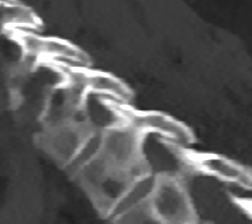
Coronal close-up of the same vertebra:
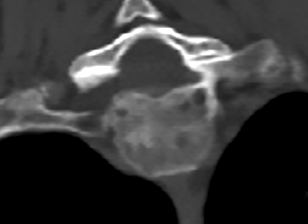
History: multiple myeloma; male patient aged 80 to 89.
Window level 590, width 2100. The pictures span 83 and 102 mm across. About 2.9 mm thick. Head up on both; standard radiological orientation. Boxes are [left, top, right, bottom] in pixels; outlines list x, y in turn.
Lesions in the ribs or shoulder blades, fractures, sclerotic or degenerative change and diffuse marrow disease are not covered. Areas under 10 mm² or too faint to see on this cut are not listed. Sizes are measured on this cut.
Spine CT, one level in sagittal and coronal reformats, monoenergetic 40 keV image; unenhanced low-dose dual-energy scan.
The pictures show the cervical and thoracic spine.
The pictures are centered on T1. Also in view: C6, C7, T2 and T3.
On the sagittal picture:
10 by 4 mm osteolytic lesion, outline [57, 91, 63, 93, 62, 105, 59, 109, 59, 116, 51, 118, 48, 114, 51, 109, 51, 96].
6 by 5 mm osteolytic lesion, at [103, 180, 121, 197].
9 by 8 mm osteolytic lesion, outline [165, 187, 170, 188, 181, 202, 180, 207, 174, 213, 162, 213, 158, 208, 161, 191].
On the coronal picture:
- 9 by 4 mm osteolytic lesion, at [193, 90, 204, 116].
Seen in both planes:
Sagittal [48, 91, 63, 118] matches coronal [193, 90, 204, 116].